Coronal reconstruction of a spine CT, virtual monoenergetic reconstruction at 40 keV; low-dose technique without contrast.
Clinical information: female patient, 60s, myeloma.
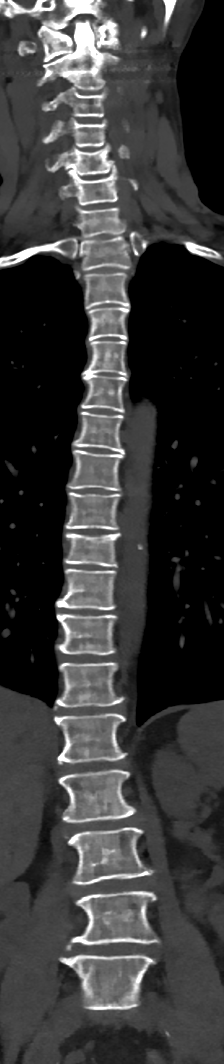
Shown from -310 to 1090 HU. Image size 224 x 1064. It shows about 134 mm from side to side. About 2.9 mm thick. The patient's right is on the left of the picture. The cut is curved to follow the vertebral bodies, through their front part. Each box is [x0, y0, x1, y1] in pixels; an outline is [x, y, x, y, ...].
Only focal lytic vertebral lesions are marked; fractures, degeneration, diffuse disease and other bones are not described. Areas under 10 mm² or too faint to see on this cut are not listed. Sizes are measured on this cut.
The image shows C1 to L5.
Findings:
5 mm lytic lesion, at [87, 59, 93, 67]. Lytic lesion, 9 mm, at [89, 157, 101, 170]. 6 mm lytic lesion, at [91, 279, 98, 287]. 6 mm lytic lesion, in 2 parts (size of the first), [115, 361, 121, 370] and [99, 354, 103, 361]. 6 mm lytic lesion, at [110, 381, 117, 389]. 8 mm lytic lesion, at [104, 498, 112, 507]. 14 mm lytic lesion, at [70, 638, 91, 648]. 8 mm lytic lesion, at [68, 725, 79, 736]. Lytic lesion, 8 mm, at [70, 780, 81, 789]. 13 mm lytic lesion, at [119, 832, 128, 853]. 6 mm lytic lesion, at [129, 903, 137, 908].
In all, eleven lytic lesions on this image.